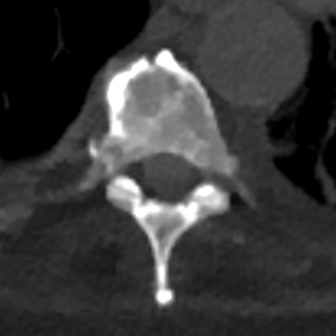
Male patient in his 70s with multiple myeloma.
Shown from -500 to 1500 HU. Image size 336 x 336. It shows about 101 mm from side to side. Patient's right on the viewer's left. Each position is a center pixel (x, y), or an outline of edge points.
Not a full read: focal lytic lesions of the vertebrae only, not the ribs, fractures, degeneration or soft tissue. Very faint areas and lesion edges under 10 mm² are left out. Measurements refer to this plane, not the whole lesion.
Transverse CT image centered on the spine, 40 keV virtual monoenergetic image; non-contrast, dual-layer spectral CT.
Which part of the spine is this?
The slice lies in the thoracic spine.
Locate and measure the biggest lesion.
No lytic lesion is recorded on this cut.